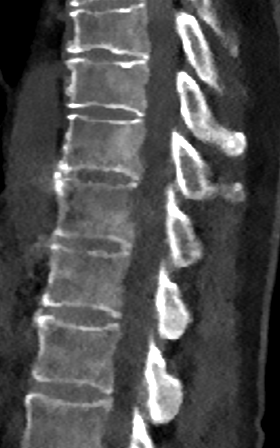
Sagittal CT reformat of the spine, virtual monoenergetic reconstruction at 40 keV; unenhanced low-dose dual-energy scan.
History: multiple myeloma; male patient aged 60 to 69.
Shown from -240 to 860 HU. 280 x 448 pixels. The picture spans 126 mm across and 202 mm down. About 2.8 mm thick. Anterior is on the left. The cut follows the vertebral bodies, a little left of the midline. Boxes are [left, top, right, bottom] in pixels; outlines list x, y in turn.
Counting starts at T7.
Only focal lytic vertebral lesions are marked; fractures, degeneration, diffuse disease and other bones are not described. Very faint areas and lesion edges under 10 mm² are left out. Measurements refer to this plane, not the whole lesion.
Levels shown: T7 to L2.
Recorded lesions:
[{"label": "focal osteolytic lesion", "size": "0.6 x 0.4 cm", "location": "[66, 207, 75, 219]"},
{"label": "focal osteolytic lesion", "size": "0.6 x 0.4 cm", "location": "[53, 327, 64, 338]"}]